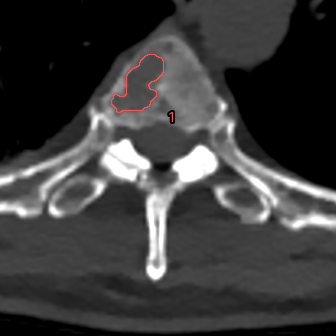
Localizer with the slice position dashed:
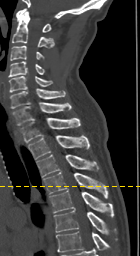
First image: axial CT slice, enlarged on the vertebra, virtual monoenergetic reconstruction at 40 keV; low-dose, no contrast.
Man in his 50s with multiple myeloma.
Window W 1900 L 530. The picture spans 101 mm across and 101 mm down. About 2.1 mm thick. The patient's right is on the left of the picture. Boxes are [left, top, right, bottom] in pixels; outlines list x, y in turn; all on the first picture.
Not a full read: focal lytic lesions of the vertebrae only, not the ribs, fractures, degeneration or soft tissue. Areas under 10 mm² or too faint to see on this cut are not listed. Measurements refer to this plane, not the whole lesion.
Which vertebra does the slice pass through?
Levels in the slice: T4 and T5.
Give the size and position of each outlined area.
1. Osteolytic lesion, 20 x 10 mm, outline [148, 55, 154, 55, 162, 61, 161, 73, 147, 84, 155, 95, 148, 105, 141, 109, 118, 111, 112, 103, 114, 96, 124, 97, 127, 94, 128, 74].